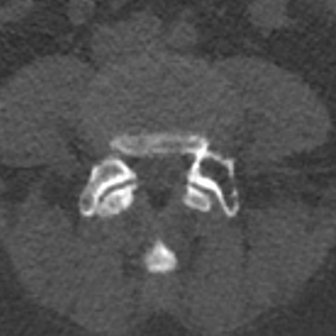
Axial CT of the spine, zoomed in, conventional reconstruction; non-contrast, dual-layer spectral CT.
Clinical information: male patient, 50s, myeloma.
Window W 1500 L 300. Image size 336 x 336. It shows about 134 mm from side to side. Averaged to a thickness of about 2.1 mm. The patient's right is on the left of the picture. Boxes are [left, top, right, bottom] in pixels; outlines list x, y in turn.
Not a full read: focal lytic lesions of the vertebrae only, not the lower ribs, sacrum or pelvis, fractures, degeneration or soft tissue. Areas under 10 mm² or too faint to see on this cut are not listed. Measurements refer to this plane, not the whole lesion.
The slice lies in the lumbar spine.
Findings:
17 x 7 mm focal osteolytic lesion, outline [206, 160, 211, 160, 225, 168, 230, 181, 230, 193, 228, 195, 224, 193, 224, 188, 214, 176, 202, 166].
In all, one focal osteolytic lesion on this image.